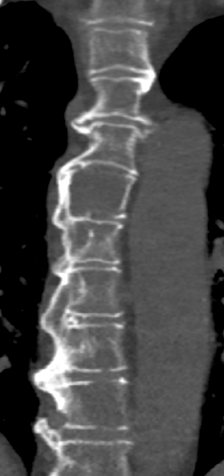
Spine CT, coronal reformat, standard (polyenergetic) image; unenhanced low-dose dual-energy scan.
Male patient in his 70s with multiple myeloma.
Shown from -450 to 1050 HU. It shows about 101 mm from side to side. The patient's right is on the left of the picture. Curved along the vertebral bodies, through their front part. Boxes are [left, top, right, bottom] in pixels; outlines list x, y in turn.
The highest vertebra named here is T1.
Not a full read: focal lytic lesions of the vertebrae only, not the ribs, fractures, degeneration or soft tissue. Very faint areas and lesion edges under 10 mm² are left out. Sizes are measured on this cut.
Levels shown: T1 to T10.
Spine lesions on this image:
13 by 11 mm focal lytic lesion, at [109, 83, 135, 108]. 12 by 6 mm focal lytic lesion, seen as 2 separate areas, of which the first was measured, [106, 150, 129, 165] and [115, 128, 131, 141]. 27 by 19 mm focal lytic lesion, outline [91, 170, 109, 171, 124, 180, 125, 190, 115, 212, 96, 208, 84, 210, 71, 208, 71, 187, 74, 177, 80, 172]. 11 by 8 mm focal lytic lesion, at [69, 224, 87, 247]. 12 by 4 mm focal lytic lesion, at [54, 293, 66, 317]. 8 by 5 mm focal lytic lesion, at [97, 272, 108, 290]. Focal lytic lesion, 15 by 8 mm, outline [98, 328, 102, 328, 101, 333, 105, 336, 112, 352, 110, 357, 103, 360, 96, 360, 95, 358, 95, 353, 104, 347, 105, 342, 104, 340, 98, 340, 94, 335, 95, 330]. Focal lytic lesion, 27 by 18 mm, outline [91, 384, 112, 384, 115, 387, 114, 395, 122, 416, 120, 424, 116, 427, 94, 424, 83, 413, 84, 404, 74, 391, 74, 386].
Total: eight focal lytic lesions.